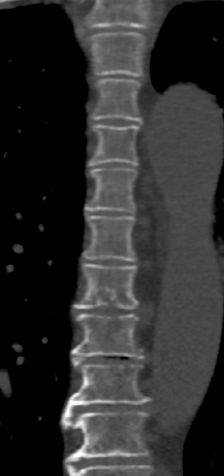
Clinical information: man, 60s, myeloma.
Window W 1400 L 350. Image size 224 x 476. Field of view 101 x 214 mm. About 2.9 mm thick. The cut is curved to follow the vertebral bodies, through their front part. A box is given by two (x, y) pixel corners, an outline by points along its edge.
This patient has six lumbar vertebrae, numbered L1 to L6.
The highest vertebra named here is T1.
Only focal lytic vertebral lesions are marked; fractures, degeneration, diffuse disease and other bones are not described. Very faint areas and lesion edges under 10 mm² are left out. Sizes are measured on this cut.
Coronal reconstruction of a spine CT, standard (polyenergetic) image; unenhanced low-dose dual-energy scan.
The image shows T1 to T11.
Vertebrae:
T1: (85, 0)-(149, 27); T2: (91, 32)-(145, 75); T3: (91, 79)-(140, 121); T4: (90, 125)-(138, 164); T5: (85, 168)-(136, 211); T6: (82, 216)-(134, 259); T7: (74, 264)-(136, 309); T8: (72, 314)-(142, 364); T9: (63, 362)-(148, 418); T10: (63, 412)-(149, 460); T11: (67, 467)-(151, 475)
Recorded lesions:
[{"label": "focal osteolytic lesion", "size": "9 x 4 mm", "location": "in 2 parts (size of the first), (98, 292)-(115, 302) and (118, 292)-(126, 301)"},
{"label": "focal osteolytic lesion", "size": "7 x 6 mm", "location": "(108, 317)-(121, 330)"}]